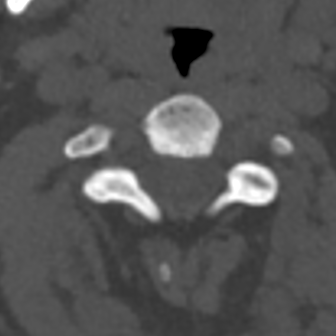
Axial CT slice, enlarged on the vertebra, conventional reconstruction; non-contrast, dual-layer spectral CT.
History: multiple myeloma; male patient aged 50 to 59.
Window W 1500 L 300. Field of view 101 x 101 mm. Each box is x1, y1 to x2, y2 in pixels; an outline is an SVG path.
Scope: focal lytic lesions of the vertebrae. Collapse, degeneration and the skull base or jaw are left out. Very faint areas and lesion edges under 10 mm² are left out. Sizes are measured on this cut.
The slice cuts parts of C2 and C3.
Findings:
No lytic lesion was outlined on this cut.